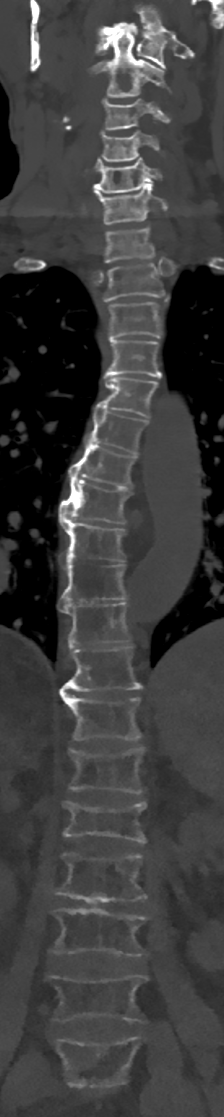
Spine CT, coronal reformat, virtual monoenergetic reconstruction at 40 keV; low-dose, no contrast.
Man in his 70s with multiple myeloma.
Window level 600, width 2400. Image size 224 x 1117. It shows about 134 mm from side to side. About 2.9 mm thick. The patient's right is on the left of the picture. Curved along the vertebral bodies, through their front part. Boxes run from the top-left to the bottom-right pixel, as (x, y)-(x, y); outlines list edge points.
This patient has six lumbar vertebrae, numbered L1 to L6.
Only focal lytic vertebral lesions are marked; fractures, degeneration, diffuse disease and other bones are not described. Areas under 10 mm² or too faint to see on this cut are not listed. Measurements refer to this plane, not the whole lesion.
Levels shown: C1 to L6.
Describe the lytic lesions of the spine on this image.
- 15 x 11 mm focal osteolytic lesion, at (115, 68)-(133, 91).
- 5 x 4 mm focal osteolytic lesion, at (130, 108)-(137, 115).
- 10 x 6 mm focal osteolytic lesion, at (112, 171)-(121, 186).
- 10 x 6 mm focal osteolytic lesion, at (131, 169)-(140, 185).
- 11 x 8 mm focal osteolytic lesion, in 2 parts (size of the first), (111, 204)-(123, 219) and (126, 199)-(141, 210).
- 9 x 4 mm focal osteolytic lesion, at (108, 250)-(121, 256).
- 6 x 4 mm focal osteolytic lesion, at (138, 234)-(144, 242).
- 7 x 5 mm focal osteolytic lesion, at (114, 271)-(122, 280).
- 6 x 4 mm focal osteolytic lesion, at (151, 284)-(160, 290).
- 8 x 3 mm focal osteolytic lesion, at (117, 309)-(122, 321).
- 9 x 6 mm focal osteolytic lesion, at (143, 344)-(154, 357).
- 13 x 7 mm focal osteolytic lesion, at (132, 384)-(150, 396).
- 9 x 6 mm focal osteolytic lesion, at (88, 452)-(98, 466).
- 8 x 6 mm focal osteolytic lesion, in 2 parts (size of the first), (101, 494)-(111, 506) and (89, 490)-(97, 500).
- 20 x 13 mm focal osteolytic lesion, outline (91, 532) (97, 533) (96, 539) (99, 544) (104, 535) (114, 536) (114, 542) (112, 544) (109, 544) (106, 548) (102, 547) (99, 544) (97, 546) (100, 549) (96, 554) (85, 552) (84, 550) (89, 546) (89, 536).
- 25 x 19 mm focal osteolytic lesion, in 2 parts (size of the first), outline (88, 565) (98, 566) (98, 572) (104, 575) (103, 582) (105, 585) (101, 596) (96, 593) (88, 598) (83, 591) (77, 590) (77, 586) (73, 582) (73, 567) and outline (85, 607) (96, 610) (101, 608) (106, 621) (101, 626) (103, 633) (98, 634) (94, 631) (90, 638) (80, 641) (76, 625) (78, 622) (78, 612) (81, 608).
- 7 x 4 mm focal osteolytic lesion, at (114, 607)-(120, 618).
- 17 x 12 mm focal osteolytic lesion, outline (84, 652) (98, 654) (100, 656) (101, 660) (97, 664) (98, 674) (95, 677) (92, 677) (89, 674) (89, 670) (92, 668) (92, 665) (81, 662) (79, 658).
- 14 x 10 mm focal osteolytic lesion, at (110, 669)-(130, 685).
- 18 x 11 mm focal osteolytic lesion, in 2 parts (size of the first), (83, 709)-(111, 726) and (112, 706)-(124, 721).
- 22 x 11 mm focal osteolytic lesion, outline (96, 760) (106, 760) (107, 762) (95, 763) (96, 773) (98, 776) (95, 779) (95, 784) (80, 784) (79, 780) (81, 777) (85, 776) (83, 773) (83, 769) (86, 767) (86, 765) (89, 764) (89, 762) (94, 762).
- 13 x 10 mm focal osteolytic lesion, at (116, 755)-(135, 772).
- 7 x 6 mm focal osteolytic lesion, at (106, 864)-(115, 873).
- 40 x 20 mm focal osteolytic lesion, outline (93, 914) (99, 918) (122, 921) (127, 927) (127, 934) (125, 936) (119, 934) (116, 928) (108, 937) (108, 945) (102, 943) (103, 937) (99, 932) (91, 947) (83, 946) (81, 943) (73, 943) (71, 947) (67, 947) (65, 937) (68, 932) (68, 924) (65, 923) (64, 917) (80, 915) (78, 920) (80, 924) (83, 918).
- 27 x 18 mm focal osteolytic lesion, outline (60, 980) (68, 983) (68, 988) (76, 996) (83, 994) (84, 984) (93, 984) (94, 985) (91, 988) (93, 991) (95, 991) (100, 986) (100, 990) (96, 994) (96, 997) (90, 999) (90, 1005) (87, 1007) (87, 1010) (74, 1011) (65, 1001) (66, 997) (63, 988) (57, 982).
- 36 x 14 mm focal osteolytic lesion, outline (128, 1044) (130, 1047) (127, 1049) (127, 1052) (122, 1051) (118, 1056) (119, 1058) (116, 1060) (116, 1064) (120, 1066) (118, 1071) (115, 1071) (110, 1076) (104, 1076) (100, 1078) (96, 1075) (93, 1075) (90, 1078) (86, 1078) (79, 1074) (82, 1071) (93, 1070) (96, 1067) (104, 1067) (105, 1065) (99, 1062) (101, 1060) (105, 1060) (104, 1055) (108, 1056) (112, 1047) (122, 1049).